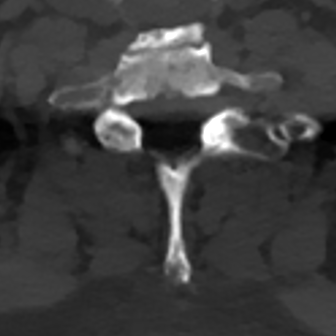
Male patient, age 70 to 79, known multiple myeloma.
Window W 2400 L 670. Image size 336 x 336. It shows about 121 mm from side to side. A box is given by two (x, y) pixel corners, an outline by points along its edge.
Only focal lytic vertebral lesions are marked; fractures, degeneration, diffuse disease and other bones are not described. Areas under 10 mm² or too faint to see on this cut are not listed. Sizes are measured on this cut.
Transverse CT image centered on the spine, 40 keV virtual monoenergetic image; non-contrast, dual-layer spectral CT.
Cervical and thoracic spine.
Recorded lesions:
No lytic lesion is recorded on this cut.